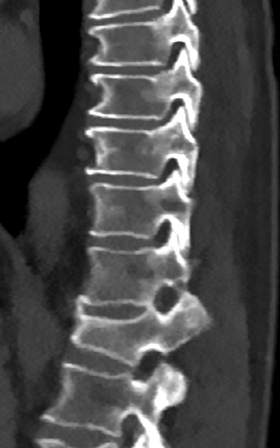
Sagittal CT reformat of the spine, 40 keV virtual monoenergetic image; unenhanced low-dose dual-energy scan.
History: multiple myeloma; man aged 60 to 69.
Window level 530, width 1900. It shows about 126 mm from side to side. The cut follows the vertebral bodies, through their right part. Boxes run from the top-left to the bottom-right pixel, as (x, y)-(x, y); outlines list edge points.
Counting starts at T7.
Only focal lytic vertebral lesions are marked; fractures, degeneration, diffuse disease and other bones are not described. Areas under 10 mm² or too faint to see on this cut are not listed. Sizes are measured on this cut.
The image shows T7 to L3.
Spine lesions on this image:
Focal osteolytic lesion, 8 mm, at (162, 201)-(179, 209). Focal osteolytic lesion, 6 mm, at (127, 263)-(137, 275). 19 mm focal osteolytic lesion, at (89, 384)-(128, 411).
In all, three focal osteolytic lesions on this image. Largest: 19 mm.